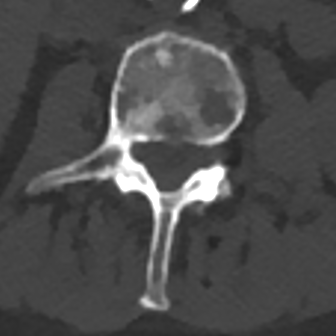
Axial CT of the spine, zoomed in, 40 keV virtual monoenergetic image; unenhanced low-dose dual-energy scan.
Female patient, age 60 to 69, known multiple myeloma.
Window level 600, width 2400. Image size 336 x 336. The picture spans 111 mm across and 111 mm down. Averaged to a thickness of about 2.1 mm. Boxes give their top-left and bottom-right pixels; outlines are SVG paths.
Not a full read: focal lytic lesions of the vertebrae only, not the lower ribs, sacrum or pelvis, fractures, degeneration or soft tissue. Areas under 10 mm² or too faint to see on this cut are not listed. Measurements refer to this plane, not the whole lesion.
The slice lies in the lumbar spine.
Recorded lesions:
11 by 5 mm lytic lesion, at x1=117 y1=89 x2=134 y2=119. Lytic lesion, 13 by 10 mm, at x1=200 y1=88 x2=232 y2=126.
Total: two lytic lesions. The largest measures 13 by 10 mm.